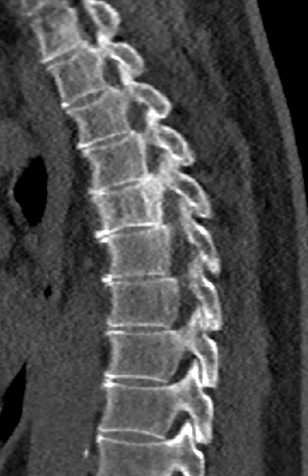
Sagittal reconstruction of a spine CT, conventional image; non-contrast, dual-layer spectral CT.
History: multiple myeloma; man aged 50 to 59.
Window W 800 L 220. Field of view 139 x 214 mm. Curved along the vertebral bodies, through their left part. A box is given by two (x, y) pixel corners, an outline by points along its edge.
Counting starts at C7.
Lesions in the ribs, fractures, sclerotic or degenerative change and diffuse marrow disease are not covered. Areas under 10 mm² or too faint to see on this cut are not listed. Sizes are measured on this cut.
The image shows C7 to T10.
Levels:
C7: (20, 0)-(54, 15); T1: (31, 0)-(119, 61); T2: (48, 30)-(145, 106); T3: (67, 67)-(171, 146); T4: (83, 114)-(195, 193); T5: (92, 154)-(210, 235); T6: (101, 204)-(219, 280); T7: (105, 259)-(221, 329); T8: (105, 309)-(219, 386); T9: (98, 362)-(212, 443); T10: (96, 423)-(204, 475)
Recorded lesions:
8 x 4 mm osteolytic lesion, at (181, 182)-(195, 195).